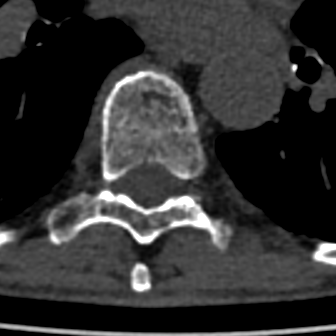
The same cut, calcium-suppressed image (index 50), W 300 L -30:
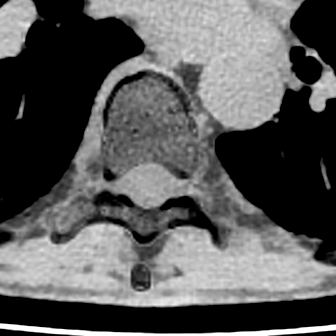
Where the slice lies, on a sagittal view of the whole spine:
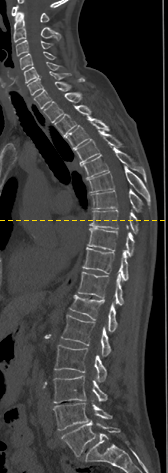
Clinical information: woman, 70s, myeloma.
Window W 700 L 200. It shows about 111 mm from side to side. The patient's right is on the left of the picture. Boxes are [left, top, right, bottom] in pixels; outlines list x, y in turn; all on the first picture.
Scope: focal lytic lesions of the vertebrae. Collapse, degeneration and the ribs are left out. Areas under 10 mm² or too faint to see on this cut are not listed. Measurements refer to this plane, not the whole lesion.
Top picture: axial CT slice, enlarged on the vertebra, conventional reconstruction; unenhanced low-dose dual-energy scan.
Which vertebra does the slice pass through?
Levels in the slice: T7 and T8.
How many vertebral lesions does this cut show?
One focal osteolytic lesion.
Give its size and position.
- Focal osteolytic lesion, 11 x 5 mm, outline [144, 92, 157, 92, 175, 101, 172, 105, 165, 106, 155, 98, 145, 106, 142, 96].